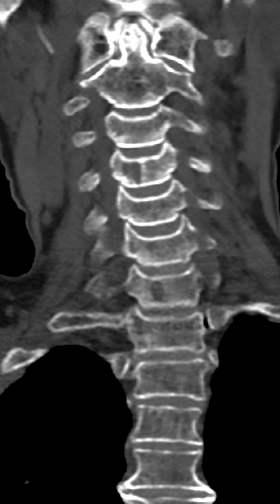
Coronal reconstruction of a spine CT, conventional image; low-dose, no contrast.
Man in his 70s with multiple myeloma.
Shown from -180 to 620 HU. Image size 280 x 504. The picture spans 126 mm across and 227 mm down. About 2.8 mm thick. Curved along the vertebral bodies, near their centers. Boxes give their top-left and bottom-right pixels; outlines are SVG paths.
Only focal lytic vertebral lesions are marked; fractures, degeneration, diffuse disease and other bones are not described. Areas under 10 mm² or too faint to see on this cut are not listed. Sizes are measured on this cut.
Vertebrae in view: C1 to T5.
Findings:
| Finding | Size | Location |
|---|---|---|
| focal osteolytic lesion | 5 mm | x1=95 y1=44 x2=104 y2=53 |
| focal osteolytic lesion | 14 mm | x1=126 y1=68 x2=144 y2=96 |
| focal osteolytic lesion | 10 mm | x1=122 y1=163 x2=140 y2=180 |
| focal osteolytic lesion | 8 mm | x1=151 y1=282 x2=161 y2=299 |